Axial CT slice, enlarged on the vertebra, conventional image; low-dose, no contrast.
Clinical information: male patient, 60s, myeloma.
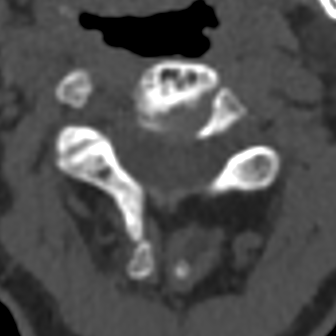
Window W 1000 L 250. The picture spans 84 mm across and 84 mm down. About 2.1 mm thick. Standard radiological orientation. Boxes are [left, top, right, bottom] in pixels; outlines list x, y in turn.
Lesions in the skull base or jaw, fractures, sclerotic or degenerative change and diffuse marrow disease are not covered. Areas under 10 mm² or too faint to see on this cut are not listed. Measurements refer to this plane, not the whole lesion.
The slice cuts parts of C2 and C3.
Recorded lesions:
No lytic lesion was outlined on this cut.